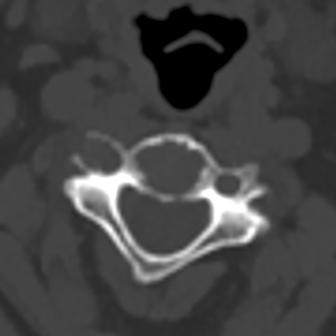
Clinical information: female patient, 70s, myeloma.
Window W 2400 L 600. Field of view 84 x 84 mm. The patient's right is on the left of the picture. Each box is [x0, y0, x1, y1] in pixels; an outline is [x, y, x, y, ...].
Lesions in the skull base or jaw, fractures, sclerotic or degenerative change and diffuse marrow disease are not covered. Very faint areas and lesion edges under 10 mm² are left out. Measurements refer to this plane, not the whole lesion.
Spine CT, axial close-up, monoenergetic 40 keV image; non-contrast, dual-layer spectral CT.
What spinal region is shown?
Cervical spine.
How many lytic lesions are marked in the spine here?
One focal lytic lesion.
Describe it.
17 by 13 mm focal lytic lesion, outline [167, 142, 196, 153, 204, 161, 190, 188, 181, 193, 163, 193, 155, 189, 147, 181, 146, 173, 139, 168, 137, 157, 143, 150, 155, 149].